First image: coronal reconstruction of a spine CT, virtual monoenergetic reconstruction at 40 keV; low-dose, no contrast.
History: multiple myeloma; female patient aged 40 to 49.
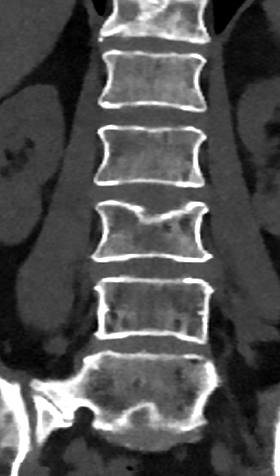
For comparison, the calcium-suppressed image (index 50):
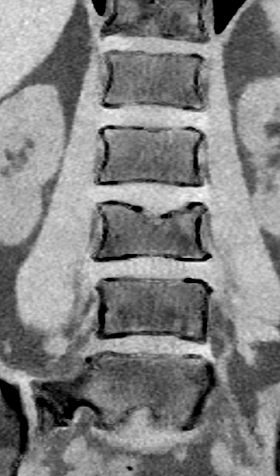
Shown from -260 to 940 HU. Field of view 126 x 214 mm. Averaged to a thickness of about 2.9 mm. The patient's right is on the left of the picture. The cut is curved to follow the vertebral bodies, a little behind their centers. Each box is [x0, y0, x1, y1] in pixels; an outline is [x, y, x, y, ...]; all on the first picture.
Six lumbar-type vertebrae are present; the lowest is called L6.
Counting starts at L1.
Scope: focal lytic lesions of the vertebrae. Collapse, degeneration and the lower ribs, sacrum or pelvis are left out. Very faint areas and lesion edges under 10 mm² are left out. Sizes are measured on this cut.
The image shows L1 to L6.
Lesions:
[{"label": "focal lytic lesion", "size": "5 x 4 mm", "location": "[161, 222, 171, 231]"},
{"label": "focal lytic lesion", "size": "6 x 5 mm", "location": "[179, 219, 190, 232]"},
{"label": "focal lytic lesion", "size": "8 x 3 mm", "location": "[110, 303, 117, 318]"}]